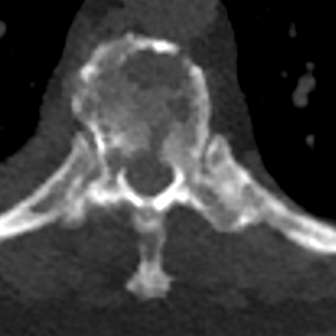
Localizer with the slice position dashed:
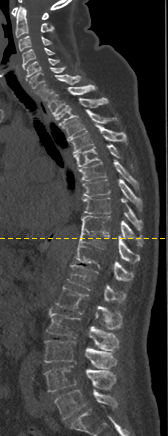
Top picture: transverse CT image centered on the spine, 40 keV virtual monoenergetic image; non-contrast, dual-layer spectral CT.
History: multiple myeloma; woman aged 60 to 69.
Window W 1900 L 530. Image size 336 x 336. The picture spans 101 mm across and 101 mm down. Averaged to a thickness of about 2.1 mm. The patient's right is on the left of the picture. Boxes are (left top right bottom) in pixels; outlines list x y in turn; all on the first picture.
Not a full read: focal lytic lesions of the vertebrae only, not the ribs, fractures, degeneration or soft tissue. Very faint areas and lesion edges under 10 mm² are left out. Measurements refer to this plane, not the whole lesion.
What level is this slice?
Levels in the slice: T9 and T10.
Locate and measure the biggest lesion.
20 by 12 mm focal lytic lesion, in 2 parts (size of the first), (121 50 188 90) and (166 96 188 123).
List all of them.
5 by 3 mm focal lytic lesion, at (109 154 120 169).
20 by 12 mm focal lytic lesion, in 2 parts (size of the first), (121 50 188 90) and (166 96 188 123).
14 by 6 mm focal lytic lesion, outline (163 118 168 119 168 133 159 154 141 156 142 151 150 148 150 126 158 124).